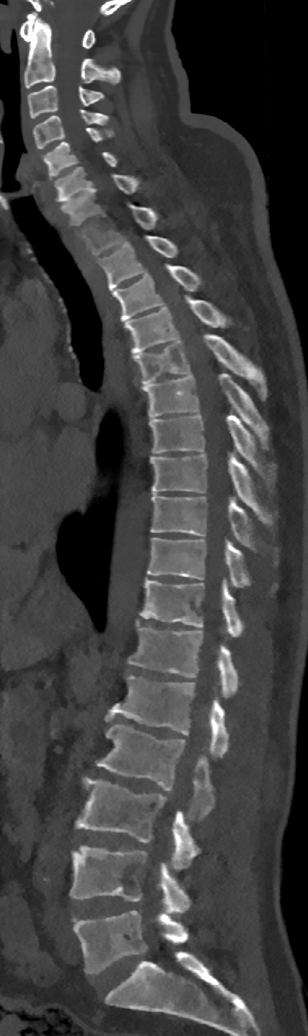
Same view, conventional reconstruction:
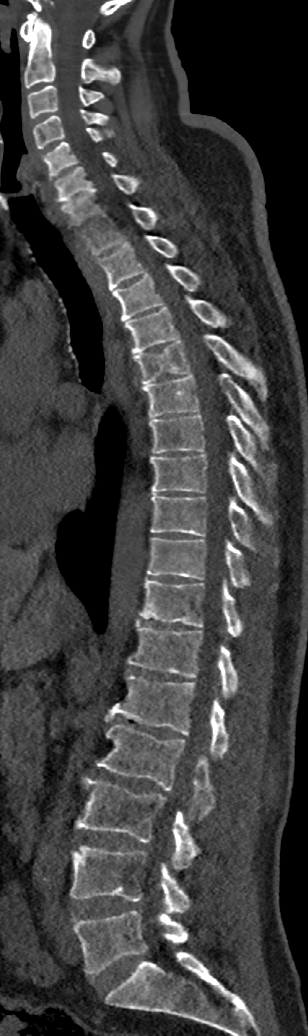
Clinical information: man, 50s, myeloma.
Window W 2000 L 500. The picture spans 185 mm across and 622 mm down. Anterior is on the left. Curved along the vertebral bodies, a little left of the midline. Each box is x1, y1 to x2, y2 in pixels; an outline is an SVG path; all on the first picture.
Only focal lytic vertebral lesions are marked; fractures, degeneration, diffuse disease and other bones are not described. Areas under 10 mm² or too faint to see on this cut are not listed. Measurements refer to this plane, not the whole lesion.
First image: sagittal reconstruction of a spine CT, 40 keV virtual monoenergetic image; low-dose technique without contrast.
The image shows C1 to L5.
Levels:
C1: x1=20 y1=12 x2=95 y2=48; C2: x1=24 y1=18 x2=120 y2=87; C3: x1=28 y1=85 x2=103 y2=117; C4: x1=34 y1=110 x2=108 y2=147; C5: x1=44 y1=128 x2=111 y2=176; C6: x1=54 y1=152 x2=116 y2=201; C7: x1=61 y1=174 x2=137 y2=224; T1: x1=83 y1=204 x2=157 y2=254; T2: x1=99 y1=236 x2=176 y2=289; T3: x1=113 y1=266 x2=201 y2=320; T4: x1=125 y1=299 x2=228 y2=352; T5: x1=134 y1=335 x2=266 y2=397; T6: x1=143 y1=374 x2=268 y2=448; T7: x1=150 y1=416 x2=270 y2=478; T8: x1=150 y1=454 x2=271 y2=524; T9: x1=151 y1=495 x2=256 y2=546; T10: x1=147 y1=537 x2=248 y2=586; T11: x1=140 y1=580 x2=242 y2=636; T12: x1=127 y1=623 x2=238 y2=697; L1: x1=106 y1=677 x2=228 y2=756; L2: x1=96 y1=725 x2=214 y2=816; L3: x1=77 y1=779 x2=196 y2=868; L4: x1=70 y1=847 x2=188 y2=911; L5: x1=73 y1=912 x2=186 y2=973
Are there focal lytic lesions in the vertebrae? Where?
- 4 by 3 mm focal lytic lesion, at x1=31 y1=63 x2=35 y2=69.
- 4 by 3 mm focal lytic lesion, at x1=40 y1=134 x2=45 y2=139.
- 9 by 8 mm focal lytic lesion, in 2 parts (size of the first), x1=99 y1=218 x2=111 y2=232 and x1=86 y1=231 x2=99 y2=248.
- 7 by 7 mm focal lytic lesion, at x1=147 y1=364 x2=158 y2=375.
- 11 by 6 mm focal lytic lesion, at x1=171 y1=348 x2=181 y2=365.
- 17 by 10 mm focal lytic lesion, at x1=119 y1=863 x2=137 y2=890.